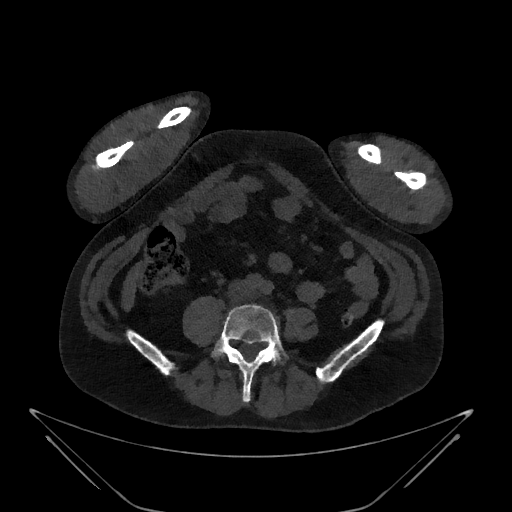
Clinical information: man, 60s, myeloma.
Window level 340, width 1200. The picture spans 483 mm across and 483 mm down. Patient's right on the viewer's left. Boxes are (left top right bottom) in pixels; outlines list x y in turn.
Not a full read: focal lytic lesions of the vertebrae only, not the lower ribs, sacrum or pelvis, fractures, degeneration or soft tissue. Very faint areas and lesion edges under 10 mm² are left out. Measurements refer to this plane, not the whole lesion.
Axial CT slice of the trunk, monoenergetic 40 keV image; unenhanced low-dose dual-energy scan.
Lumbar spine.
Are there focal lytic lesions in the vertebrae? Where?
1.8 x 1.1 cm focal lytic lesion, at (242 329 260 340).